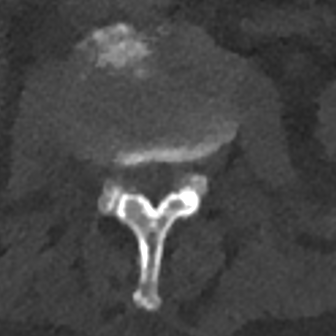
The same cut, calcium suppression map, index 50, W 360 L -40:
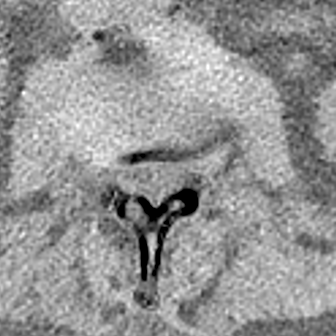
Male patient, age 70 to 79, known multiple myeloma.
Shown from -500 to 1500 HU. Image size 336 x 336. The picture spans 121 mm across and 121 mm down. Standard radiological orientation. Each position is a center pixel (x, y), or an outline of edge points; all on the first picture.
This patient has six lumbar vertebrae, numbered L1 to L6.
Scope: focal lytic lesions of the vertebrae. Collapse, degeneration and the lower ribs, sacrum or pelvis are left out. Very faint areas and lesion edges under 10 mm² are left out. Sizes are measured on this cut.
First image: axial CT of the spine, zoomed in, 40 keV virtual monoenergetic image; low-dose technique without contrast.
Region: lumbar spine.
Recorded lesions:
No focal lytic lesion is marked on this image.